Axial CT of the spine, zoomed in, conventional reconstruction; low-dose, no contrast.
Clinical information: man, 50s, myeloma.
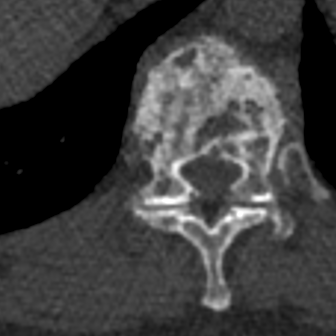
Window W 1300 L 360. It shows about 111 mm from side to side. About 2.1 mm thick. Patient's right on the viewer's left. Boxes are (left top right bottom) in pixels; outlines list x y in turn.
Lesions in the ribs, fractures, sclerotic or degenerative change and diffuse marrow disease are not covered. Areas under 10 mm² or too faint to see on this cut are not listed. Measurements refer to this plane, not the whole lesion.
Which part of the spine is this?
The slice lies in the thoracic spine.
The vertebra's cross-section is at (133 36 292 236).
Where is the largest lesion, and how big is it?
12 x 7 mm focal osteolytic lesion, in 2 parts (size of the first), outline (231 102 238 105 237 109 230 111 236 125 225 133 215 133 213 131 214 116 225 113) and (255 137 265 147); about 20 HU inside.
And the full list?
8 x 4 mm focal osteolytic lesion, at (145 134 162 153).
8 x 4 mm focal osteolytic lesion, at (175 49 194 66).
12 x 7 mm focal osteolytic lesion, in 2 parts (size of the first), outline (231 102 238 105 237 109 230 111 236 125 225 133 215 133 213 131 214 116 225 113) and (255 137 265 147); about 20 HU inside.